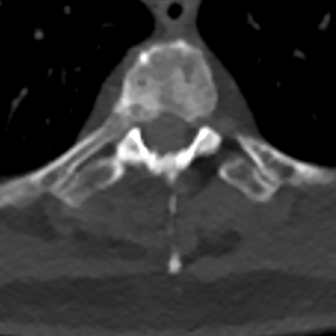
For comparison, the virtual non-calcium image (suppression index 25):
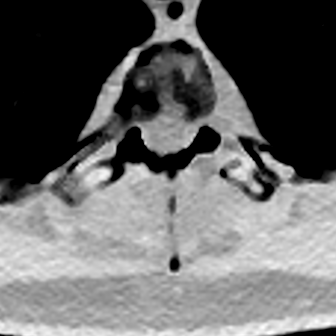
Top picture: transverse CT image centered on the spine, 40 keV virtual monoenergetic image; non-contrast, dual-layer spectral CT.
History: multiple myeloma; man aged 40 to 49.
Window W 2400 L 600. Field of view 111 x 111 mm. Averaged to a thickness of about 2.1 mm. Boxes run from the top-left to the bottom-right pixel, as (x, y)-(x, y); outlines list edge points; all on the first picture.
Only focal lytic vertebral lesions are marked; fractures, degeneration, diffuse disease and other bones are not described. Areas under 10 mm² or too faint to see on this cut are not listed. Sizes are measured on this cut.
The slice lies in the thoracic spine.
The slice cuts parts of T2 and T3.
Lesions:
0.8 x 0.4 cm focal osteolytic lesion, at (182, 60)-(193, 82).
Total: one focal osteolytic lesion.